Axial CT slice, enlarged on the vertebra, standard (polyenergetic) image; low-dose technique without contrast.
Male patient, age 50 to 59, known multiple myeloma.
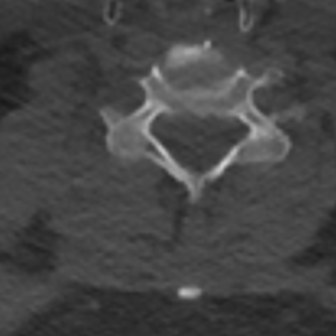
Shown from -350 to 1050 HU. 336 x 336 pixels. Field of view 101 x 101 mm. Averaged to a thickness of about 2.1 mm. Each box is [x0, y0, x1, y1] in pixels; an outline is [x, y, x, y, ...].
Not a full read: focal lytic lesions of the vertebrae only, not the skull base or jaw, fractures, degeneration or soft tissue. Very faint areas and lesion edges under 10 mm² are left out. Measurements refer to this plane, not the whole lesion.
The slice lies in the cervical spine.
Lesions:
No focal lytic lesion is marked on this image.